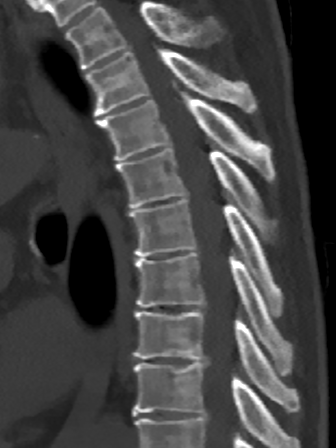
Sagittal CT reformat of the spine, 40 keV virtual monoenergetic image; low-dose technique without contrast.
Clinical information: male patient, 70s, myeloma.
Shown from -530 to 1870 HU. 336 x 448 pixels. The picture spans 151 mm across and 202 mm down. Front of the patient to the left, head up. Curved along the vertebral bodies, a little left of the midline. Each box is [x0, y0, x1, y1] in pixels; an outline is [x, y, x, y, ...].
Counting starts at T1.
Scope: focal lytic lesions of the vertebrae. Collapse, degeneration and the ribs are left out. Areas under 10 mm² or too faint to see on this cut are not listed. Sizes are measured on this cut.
Vertebrae in view: T1 to T10.
Lesions:
Osteolytic lesion, 6 x 3 mm, at [164, 161, 171, 174].